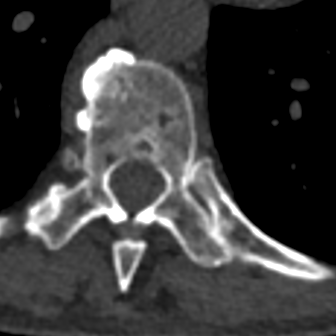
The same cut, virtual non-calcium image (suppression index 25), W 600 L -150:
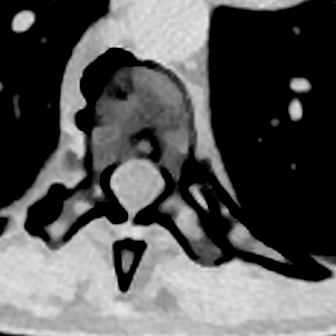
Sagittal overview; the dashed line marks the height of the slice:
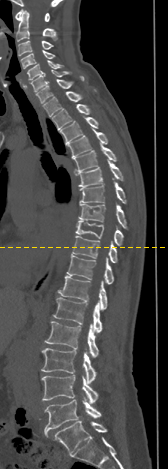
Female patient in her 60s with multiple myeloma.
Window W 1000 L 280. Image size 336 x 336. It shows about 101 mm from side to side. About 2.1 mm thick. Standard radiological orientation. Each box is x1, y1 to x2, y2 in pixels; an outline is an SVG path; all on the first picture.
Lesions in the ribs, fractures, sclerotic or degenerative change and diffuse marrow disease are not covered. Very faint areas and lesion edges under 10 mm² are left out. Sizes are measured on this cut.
First image: spine CT, axial close-up, conventional reconstruction; unenhanced low-dose dual-energy scan.
Levels in the slice: T9 and T10.
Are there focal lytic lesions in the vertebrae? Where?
| Finding | Size | Location |
|---|---|---|
| lytic lesion | 5 by 3 mm | x1=136 y1=140 x2=151 y2=151 |
| lytic lesion | 4 by 4 mm | x1=159 y1=113 x2=172 y2=126 |